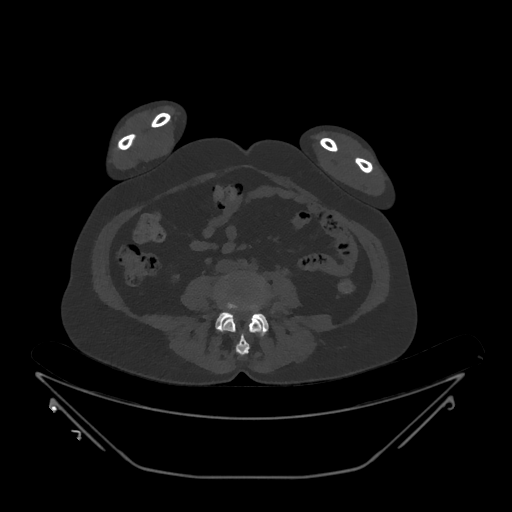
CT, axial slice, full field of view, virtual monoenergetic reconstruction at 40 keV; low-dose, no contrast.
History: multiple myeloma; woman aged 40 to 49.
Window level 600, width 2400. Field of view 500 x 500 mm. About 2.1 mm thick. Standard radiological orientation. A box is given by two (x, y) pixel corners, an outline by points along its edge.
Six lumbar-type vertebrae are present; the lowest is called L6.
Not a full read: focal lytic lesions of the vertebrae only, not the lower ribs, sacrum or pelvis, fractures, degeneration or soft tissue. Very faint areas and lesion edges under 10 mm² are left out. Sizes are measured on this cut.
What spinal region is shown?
Region: lumbar spine.
The slice cuts parts of L4 and L5.
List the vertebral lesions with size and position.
No lytic lesion is recorded on this cut.